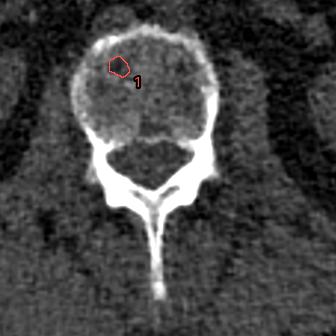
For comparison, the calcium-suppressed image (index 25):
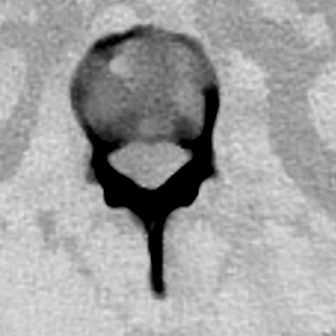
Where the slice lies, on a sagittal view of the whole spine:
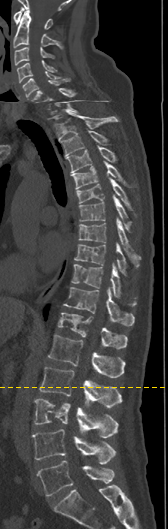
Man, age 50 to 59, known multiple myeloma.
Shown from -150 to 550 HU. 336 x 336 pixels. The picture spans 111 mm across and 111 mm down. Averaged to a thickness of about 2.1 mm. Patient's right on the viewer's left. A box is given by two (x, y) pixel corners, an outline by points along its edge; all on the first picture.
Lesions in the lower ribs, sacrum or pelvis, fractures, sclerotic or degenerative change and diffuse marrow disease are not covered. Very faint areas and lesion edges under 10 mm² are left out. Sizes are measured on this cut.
First image: axial CT of the spine, zoomed in, conventional reconstruction; unenhanced low-dose dual-energy scan.
This is L2.
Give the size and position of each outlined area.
1. 7 by 5 mm osteolytic lesion, at (110, 57)-(128, 76).